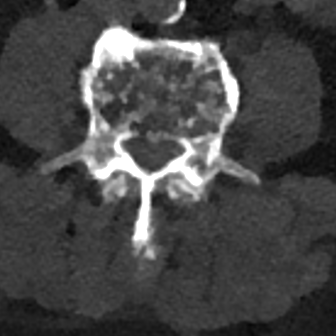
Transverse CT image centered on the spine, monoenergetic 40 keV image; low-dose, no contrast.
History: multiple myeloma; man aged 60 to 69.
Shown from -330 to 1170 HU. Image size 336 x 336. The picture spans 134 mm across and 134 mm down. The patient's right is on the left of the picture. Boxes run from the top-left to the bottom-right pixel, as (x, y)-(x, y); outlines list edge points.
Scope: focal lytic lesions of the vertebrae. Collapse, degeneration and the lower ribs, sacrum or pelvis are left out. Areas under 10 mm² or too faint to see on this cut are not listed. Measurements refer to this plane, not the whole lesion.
The slice lies in the lumbar spine.
Levels in the slice: L3 and L4.
Recorded lesions:
3.0 x 2.4 cm osteolytic lesion, seen as 6 separate areas, of which the first was measured, outline (126, 62) (136, 72) (131, 75) (126, 87) (119, 92) (122, 103) (127, 102) (127, 95) (132, 87) (140, 82) (145, 82) (151, 91) (166, 89) (167, 102) (160, 105) (150, 91) (147, 93) (140, 91) (137, 94) (140, 102) (138, 107) (128, 112) (122, 111) (118, 122) (112, 126) (100, 114) (100, 109) (95, 104) (97, 100) (103, 106) (115, 96) (103, 90) (98, 72) (104, 68) (105, 78) (111, 79) (114, 76) (111, 70) (123, 69), outline (215, 70) (219, 71) (219, 82) (209, 78) (199, 85) (203, 91) (209, 93) (209, 97) (204, 102) (197, 100) (194, 103) (197, 108) (196, 115) (191, 115) (187, 119) (184, 118) (181, 114) (180, 106) (174, 102) (188, 99) (190, 97) (189, 89) (195, 85) (196, 77), outline (155, 55) (161, 57) (164, 62) (171, 62) (175, 65) (182, 61) (190, 62) (192, 70) (187, 75) (184, 83) (174, 76) (168, 81) (166, 80) (161, 72) (162, 61) (156, 62) (145, 71) (138, 58), outline (157, 111) (165, 114) (170, 119) (172, 125) (174, 122) (171, 132) (165, 130) (152, 132) (147, 130) (145, 134) (140, 134) (136, 128) (132, 129) (130, 127) (133, 121) (140, 123) (145, 116), outline (200, 118) (206, 121) (213, 121) (218, 129) (215, 132) (208, 130) (196, 137) (189, 137) (186, 129) (191, 128) and (212, 93)-(224, 106).
Summary: one osteolytic lesion.